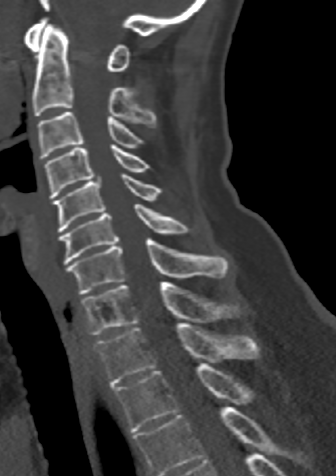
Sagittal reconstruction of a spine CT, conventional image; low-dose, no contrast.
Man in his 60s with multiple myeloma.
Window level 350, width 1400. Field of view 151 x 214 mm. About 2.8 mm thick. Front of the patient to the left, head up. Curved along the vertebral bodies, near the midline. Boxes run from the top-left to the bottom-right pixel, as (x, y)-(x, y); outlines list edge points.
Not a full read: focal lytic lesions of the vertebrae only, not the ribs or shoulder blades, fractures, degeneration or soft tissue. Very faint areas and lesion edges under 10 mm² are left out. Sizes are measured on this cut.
Levels shown: C1 to T5.
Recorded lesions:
| Finding | Size | Location |
|---|---|---|
| focal lytic lesion | 9 x 7 mm | (72, 233)-(88, 249) |
| focal lytic lesion | 8 x 5 mm | (101, 303)-(113, 320) |
| focal lytic lesion | 9 x 6 mm | (120, 304)-(136, 320) |